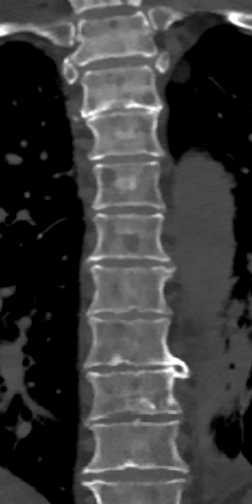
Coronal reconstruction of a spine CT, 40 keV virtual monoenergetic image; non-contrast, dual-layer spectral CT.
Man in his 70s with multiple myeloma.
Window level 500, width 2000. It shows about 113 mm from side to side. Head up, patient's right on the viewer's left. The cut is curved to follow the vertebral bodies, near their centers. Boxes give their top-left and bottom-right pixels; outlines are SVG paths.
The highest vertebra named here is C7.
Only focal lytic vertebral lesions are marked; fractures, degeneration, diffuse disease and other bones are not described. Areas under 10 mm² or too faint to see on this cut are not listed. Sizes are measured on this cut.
Levels shown: C7 to T10.
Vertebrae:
C7: x1=69 y1=0 x2=141 y2=13; T1: x1=72 y1=11 x2=156 y2=64; T2: x1=81 y1=65 x2=161 y2=116; T3: x1=87 y1=110 x2=162 y2=159; T4: x1=92 y1=161 x2=165 y2=208; T5: x1=88 y1=214 x2=169 y2=261; T6: x1=88 y1=265 x2=172 y2=312; T7: x1=86 y1=317 x2=184 y2=367; T8: x1=87 y1=368 x2=187 y2=418; T9: x1=84 y1=421 x2=187 y2=472; T10: x1=84 y1=479 x2=185 y2=503
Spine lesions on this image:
Osteolytic lesion, 5 by 5 mm, at x1=144 y1=94 x2=155 y2=104.
Osteolytic lesion, 8 by 6 mm, at x1=137 y1=119 x2=150 y2=133.
Osteolytic lesion, 8 by 6 mm, at x1=102 y1=169 x2=114 y2=185.
Osteolytic lesion, 9 by 7 mm, at x1=123 y1=234 x2=139 y2=251.
Osteolytic lesion, 4 by 3 mm, at x1=129 y1=381 x2=137 y2=388.
Osteolytic lesion, 7 by 5 mm, at x1=144 y1=487 x2=158 y2=497.